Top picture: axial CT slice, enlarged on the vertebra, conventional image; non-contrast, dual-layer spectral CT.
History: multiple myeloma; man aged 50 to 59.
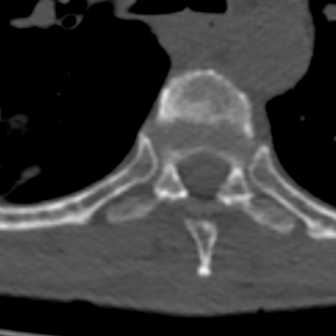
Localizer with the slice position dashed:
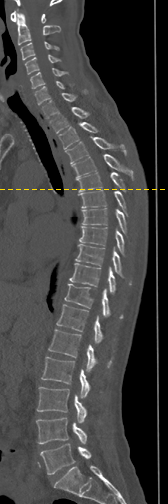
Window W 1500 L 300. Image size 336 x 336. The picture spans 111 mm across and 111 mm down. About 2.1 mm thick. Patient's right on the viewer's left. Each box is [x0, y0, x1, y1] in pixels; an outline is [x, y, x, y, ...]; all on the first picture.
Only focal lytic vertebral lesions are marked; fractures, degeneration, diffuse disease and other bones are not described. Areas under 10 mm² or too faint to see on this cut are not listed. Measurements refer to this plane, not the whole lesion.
The slice cuts parts of T5 and T6.
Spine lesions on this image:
No lytic lesion was outlined on this cut.